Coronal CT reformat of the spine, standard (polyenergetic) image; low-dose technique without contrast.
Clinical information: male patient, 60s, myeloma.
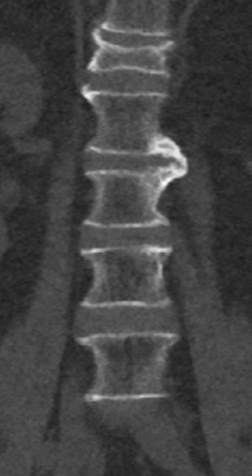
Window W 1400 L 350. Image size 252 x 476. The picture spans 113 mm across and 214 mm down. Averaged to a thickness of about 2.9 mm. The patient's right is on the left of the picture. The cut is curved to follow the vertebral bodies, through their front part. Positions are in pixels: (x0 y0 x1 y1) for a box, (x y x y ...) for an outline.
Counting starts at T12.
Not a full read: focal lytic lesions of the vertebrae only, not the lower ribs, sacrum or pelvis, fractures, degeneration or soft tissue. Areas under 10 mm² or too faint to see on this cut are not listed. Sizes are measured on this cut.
Levels shown: T12 to L5.
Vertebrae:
T12: (100 0 168 35)
L1: (87 29 172 74)
L2: (83 87 185 167)
L3: (84 164 185 226)
L4: (81 244 171 306)
L5: (79 332 176 400)
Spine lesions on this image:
No lytic lesion was outlined on this cut.